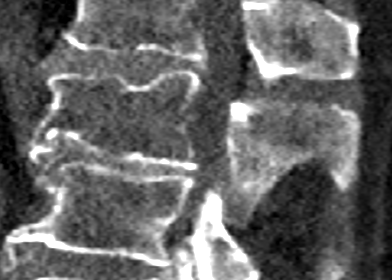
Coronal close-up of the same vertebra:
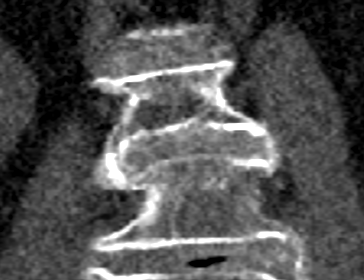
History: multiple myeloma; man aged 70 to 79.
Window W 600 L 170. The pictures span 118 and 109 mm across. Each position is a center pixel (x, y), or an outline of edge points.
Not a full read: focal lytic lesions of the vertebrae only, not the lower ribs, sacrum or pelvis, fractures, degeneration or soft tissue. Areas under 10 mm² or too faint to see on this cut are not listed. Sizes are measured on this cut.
Two enlarged CT reformats of a vertebra, sagittal then coronal, conventional image; low-dose, no contrast.
Lumbar spine.
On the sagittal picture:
- Focal lytic lesion, 14 x 6 mm, at center (90, 235).
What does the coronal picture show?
- Focal lytic lesion, 10 x 7 mm, at center (153, 117).